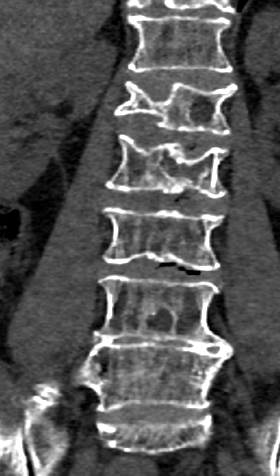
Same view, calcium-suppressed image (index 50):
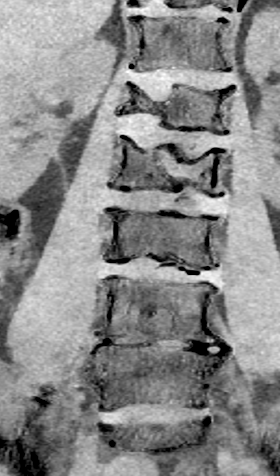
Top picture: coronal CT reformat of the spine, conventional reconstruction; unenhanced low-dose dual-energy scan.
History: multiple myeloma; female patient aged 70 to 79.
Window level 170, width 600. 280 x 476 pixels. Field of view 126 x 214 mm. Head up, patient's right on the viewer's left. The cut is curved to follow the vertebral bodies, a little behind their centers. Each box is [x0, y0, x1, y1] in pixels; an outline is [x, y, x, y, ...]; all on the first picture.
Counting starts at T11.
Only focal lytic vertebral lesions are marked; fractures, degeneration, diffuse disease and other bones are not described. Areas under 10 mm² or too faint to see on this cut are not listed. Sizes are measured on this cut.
Levels shown: T11 to L5.
Lesions:
1.0 x 0.5 cm focal osteolytic lesion, at [153, 49, 171, 59]. 0.9 x 0.6 cm focal osteolytic lesion, at [160, 23, 173, 41]. 0.5 x 0.3 cm focal osteolytic lesion, at [140, 100, 147, 108]. 1.5 x 1.1 cm focal osteolytic lesion, at [190, 96, 214, 125]; mean about 0 HU. Focal osteolytic lesion, 1.6 x 0.8 cm, at [127, 150, 145, 186]; mean about 30 HU. Focal osteolytic lesion, 2.4 x 1.3 cm, outline [164, 152, 167, 152, 177, 164, 190, 166, 204, 160, 211, 154, 212, 162, 210, 166, 205, 167, 197, 176, 196, 181, 190, 178, 177, 178, 170, 175, 160, 163]; mean about 40 HU. 1.2 x 0.9 cm focal osteolytic lesion, seen as 4 separate areas, of which the first was measured, [179, 221, 204, 241], [120, 219, 134, 238], [124, 243, 130, 254] and [152, 244, 160, 251]; mean about 10 HU. Focal osteolytic lesion, 2.2 x 1.0 cm, seen as 3 separate areas, of which the first was measured, [176, 287, 199, 334], outline [122, 291, 125, 291, 126, 293, 126, 304, 136, 308, 138, 311, 136, 317, 138, 326, 136, 328, 129, 326, 127, 323, 128, 311, 125, 310, 121, 313, 121, 330, 115, 331, 109, 323, 114, 313, 114, 303, 118, 298, 118, 294] and [146, 309, 171, 331]; mean about 10 HU. 1.3 x 0.7 cm focal osteolytic lesion, at [94, 348, 108, 376]; mean about -30 HU. 1.2 x 0.7 cm focal osteolytic lesion, at [103, 384, 130, 399]; mean about 70 HU.
Total: ten focal osteolytic lesions. Largest: 2.4 x 1.3 cm.